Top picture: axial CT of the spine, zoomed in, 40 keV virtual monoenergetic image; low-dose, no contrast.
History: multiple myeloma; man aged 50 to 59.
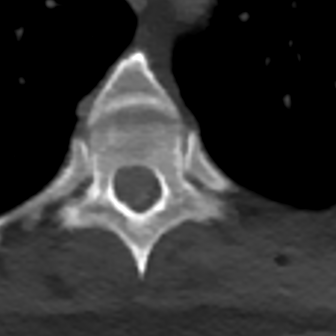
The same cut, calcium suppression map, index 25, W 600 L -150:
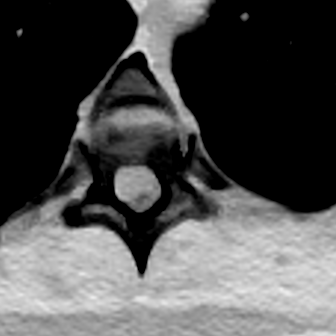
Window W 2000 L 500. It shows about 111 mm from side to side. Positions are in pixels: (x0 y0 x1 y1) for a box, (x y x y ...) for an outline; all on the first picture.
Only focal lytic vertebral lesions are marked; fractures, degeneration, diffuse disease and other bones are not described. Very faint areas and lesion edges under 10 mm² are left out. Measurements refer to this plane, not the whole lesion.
Region: thoracic spine.
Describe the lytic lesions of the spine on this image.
No lytic lesion is recorded on this cut.